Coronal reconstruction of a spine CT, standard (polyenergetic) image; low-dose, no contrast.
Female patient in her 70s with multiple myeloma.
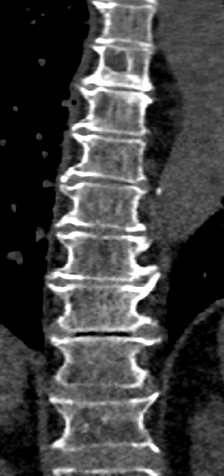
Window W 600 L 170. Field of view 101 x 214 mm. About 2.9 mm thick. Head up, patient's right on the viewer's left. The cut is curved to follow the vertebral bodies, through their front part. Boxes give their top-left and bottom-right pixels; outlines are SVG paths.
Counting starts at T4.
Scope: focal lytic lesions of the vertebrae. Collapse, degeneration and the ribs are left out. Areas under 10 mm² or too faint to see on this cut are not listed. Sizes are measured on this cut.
Levels shown: T4 to L1.
Lesions:
- Osteolytic lesion, 1.1 x 0.9 cm, seen as 2 separate areas, of which the first was measured, outline M109 51H114L116 54L120 52L125 54L124 70H114L107 65L105 59Z and x1=133 y1=59 x2=142 y2=73.
- Osteolytic lesion, 1.0 x 0.4 cm, at x1=96 y1=95 x2=109 y2=115.
- Osteolytic lesion, 0.6 x 0.3 cm, at x1=94 y1=151 x2=107 y2=157.
- Osteolytic lesion, 1.6 x 0.9 cm, outline M86 245H107L110 251L107 261L110 264H96L95 263L103 260L99 255H90L88 259L84 261L85 263L77 264L79 259L75 255L81 254L83 247Z.
- Osteolytic lesion, 1.1 x 0.8 cm, at x1=70 y1=291 x2=92 y2=309.